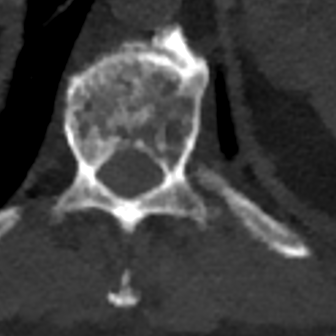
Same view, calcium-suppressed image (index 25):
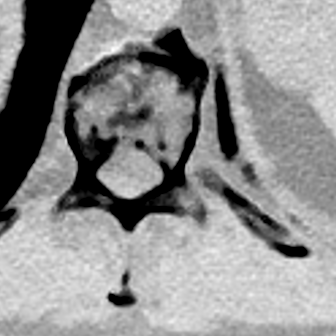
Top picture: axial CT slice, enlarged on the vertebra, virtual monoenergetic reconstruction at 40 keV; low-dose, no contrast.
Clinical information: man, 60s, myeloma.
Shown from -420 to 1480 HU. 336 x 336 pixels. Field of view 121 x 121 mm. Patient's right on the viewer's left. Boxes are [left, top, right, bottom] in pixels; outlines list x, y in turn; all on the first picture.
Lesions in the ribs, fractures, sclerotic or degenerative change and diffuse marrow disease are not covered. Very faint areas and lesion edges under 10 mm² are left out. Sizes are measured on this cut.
The slice lies in the thoracic spine.
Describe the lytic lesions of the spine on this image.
- Focal osteolytic lesion, 21 mm, seen as 4 separate areas, of which the first was measured, outline [160, 105, 169, 106, 170, 110, 167, 117, 170, 120, 180, 120, 183, 125, 189, 127, 188, 133, 181, 140, 178, 159, 175, 162, 172, 162, 166, 154, 170, 147, 166, 143, 165, 123, 157, 119, 157, 109], [79, 121, 90, 138], [111, 77, 132, 89] and [84, 97, 94, 111].
- Focal osteolytic lesion, 12 mm, outline [143, 125, 154, 127, 153, 135, 147, 140, 145, 138, 131, 140, 122, 133, 131, 136, 134, 128].